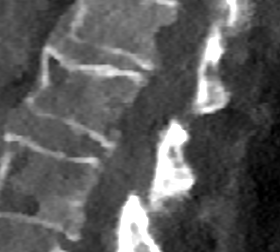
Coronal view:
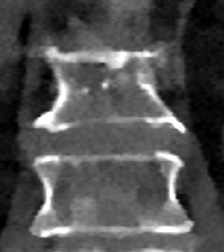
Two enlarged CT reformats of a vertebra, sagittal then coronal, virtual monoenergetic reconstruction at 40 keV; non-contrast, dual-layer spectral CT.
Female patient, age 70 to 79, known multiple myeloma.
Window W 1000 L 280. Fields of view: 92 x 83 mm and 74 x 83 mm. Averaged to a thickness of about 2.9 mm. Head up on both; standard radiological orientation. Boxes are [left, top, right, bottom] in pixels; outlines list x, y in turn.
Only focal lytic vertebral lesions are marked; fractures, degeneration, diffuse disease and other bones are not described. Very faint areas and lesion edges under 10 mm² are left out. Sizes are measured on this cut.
Region: thoracic and lumbar spine.
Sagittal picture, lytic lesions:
Focal lytic lesion, 16 by 10 mm, outline [49, 58, 57, 60, 62, 70, 67, 72, 68, 75, 64, 78, 67, 86, 83, 87, 80, 94, 50, 94, 50, 87, 54, 84, 48, 69].
Focal lytic lesion, 8 by 3 mm, at [10, 157, 27, 174].
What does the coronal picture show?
- Focal lytic lesion, 16 by 12 mm, seen as 2 separate areas, of which the first was measured, outline [80, 61, 103, 63, 107, 71, 115, 74, 114, 77, 106, 77, 100, 83, 101, 90, 96, 93, 100, 95, 99, 98, 95, 98, 87, 86, 79, 89, 70, 87, 77, 83, 75, 78, 79, 75] and [106, 88, 122, 98].